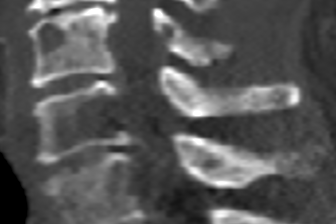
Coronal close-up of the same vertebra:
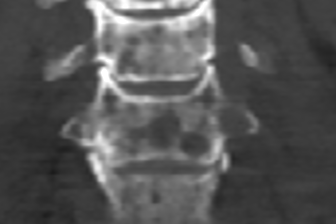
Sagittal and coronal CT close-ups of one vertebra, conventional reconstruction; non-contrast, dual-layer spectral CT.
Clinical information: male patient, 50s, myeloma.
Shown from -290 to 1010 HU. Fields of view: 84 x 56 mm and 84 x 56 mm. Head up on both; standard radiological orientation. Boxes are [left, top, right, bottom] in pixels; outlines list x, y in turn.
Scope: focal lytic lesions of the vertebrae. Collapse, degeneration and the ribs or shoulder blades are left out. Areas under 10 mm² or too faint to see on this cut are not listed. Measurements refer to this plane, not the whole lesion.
Region: cervical and thoracic spine.
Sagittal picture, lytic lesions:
Osteolytic lesion, 7 x 6 mm, at [41, 23, 63, 52]. 18 x 11 mm osteolytic lesion, at [56, 95, 122, 149]. 5 x 3 mm osteolytic lesion, at [57, 197, 76, 209]. 9 x 5 mm osteolytic lesion, outline [118, 162, 133, 163, 137, 191, 128, 189, 132, 175, 126, 168, 112, 170].
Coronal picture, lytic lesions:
20 x 10 mm osteolytic lesion, outline [166, 110, 178, 118, 182, 134, 195, 131, 206, 138, 205, 152, 188, 154, 180, 146, 176, 135, 165, 147, 158, 147, 146, 138, 135, 140, 131, 137, 131, 129, 146, 126]. 5 x 3 mm osteolytic lesion, at [199, 88, 213, 106].
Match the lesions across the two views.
The lesion at [56, 95, 122, 149] (sagittal) is the one at [130, 110, 206, 154] (coronal): 17 mm front to back, 19 mm side to side, 14 mm tall.